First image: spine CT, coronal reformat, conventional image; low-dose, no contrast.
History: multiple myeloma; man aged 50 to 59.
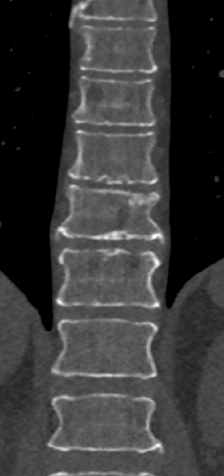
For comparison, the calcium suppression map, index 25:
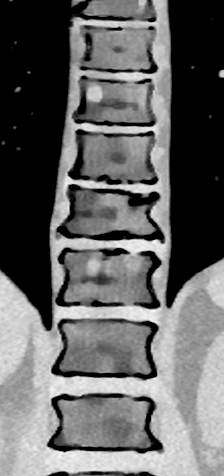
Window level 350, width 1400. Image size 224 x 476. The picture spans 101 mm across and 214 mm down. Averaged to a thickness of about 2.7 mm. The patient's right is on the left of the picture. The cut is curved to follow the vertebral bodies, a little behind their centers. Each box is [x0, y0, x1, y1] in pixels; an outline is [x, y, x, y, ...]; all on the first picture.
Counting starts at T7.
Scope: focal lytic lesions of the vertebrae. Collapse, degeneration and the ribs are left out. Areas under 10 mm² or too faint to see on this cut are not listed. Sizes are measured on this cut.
The image shows T7 to L3.
Findings:
- Focal osteolytic lesion, 0.9 x 0.7 cm, at [86, 82, 101, 101].
- Focal osteolytic lesion, 0.5 x 0.3 cm, at [126, 92, 133, 100].
- Focal osteolytic lesion, 0.9 x 0.5 cm, at [117, 209, 128, 227].
- Focal osteolytic lesion, 0.7 x 0.5 cm, at [88, 258, 98, 272].
- Focal osteolytic lesion, 0.8 x 0.7 cm, at [124, 255, 140, 271].
- Focal osteolytic lesion, 0.6 x 0.3 cm, at [64, 415, 71, 426].